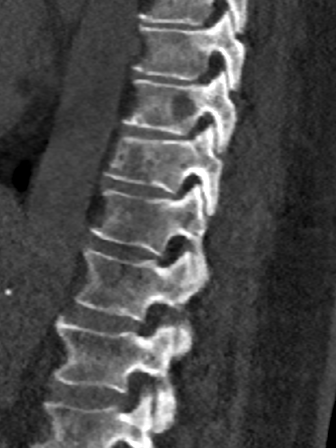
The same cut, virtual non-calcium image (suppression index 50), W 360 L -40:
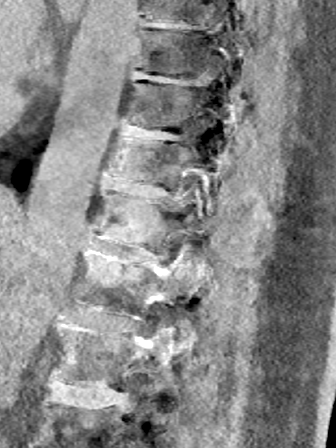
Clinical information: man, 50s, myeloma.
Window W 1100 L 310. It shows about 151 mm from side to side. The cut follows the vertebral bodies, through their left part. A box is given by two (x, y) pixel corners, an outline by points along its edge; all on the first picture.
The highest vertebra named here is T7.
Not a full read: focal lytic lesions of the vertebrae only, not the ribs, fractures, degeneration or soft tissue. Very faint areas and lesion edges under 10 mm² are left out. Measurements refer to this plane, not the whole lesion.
First image: spine CT, sagittal reformat, conventional image; unenhanced low-dose dual-energy scan.
Levels shown: T7 to L2.
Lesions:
12 by 10 mm lytic lesion, at (172, 92)-(193, 118).
16 by 9 mm lytic lesion, outline (131, 148) (138, 148) (138, 153) (142, 157) (137, 171) (149, 176) (149, 179) (136, 179) (129, 176) (129, 170) (124, 165) (129, 157) (129, 149).
6 by 5 mm lytic lesion, at (126, 228)-(136, 240).
7 by 6 mm lytic lesion, at (109, 341)-(121, 354).